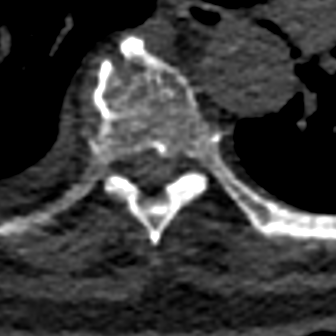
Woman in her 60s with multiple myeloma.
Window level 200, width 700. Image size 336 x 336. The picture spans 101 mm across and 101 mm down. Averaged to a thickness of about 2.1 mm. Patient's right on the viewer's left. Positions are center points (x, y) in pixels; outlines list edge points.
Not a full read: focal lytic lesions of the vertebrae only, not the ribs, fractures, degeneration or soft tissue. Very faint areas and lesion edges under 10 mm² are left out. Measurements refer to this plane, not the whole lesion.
Transverse CT image centered on the spine, standard (polyenergetic) image; low-dose, no contrast.
Thoracic spine.
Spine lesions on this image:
15 x 9 mm osteolytic lesion, outline (117, 55) (126, 60) (138, 60) (146, 70) (133, 75) (128, 85) (121, 85) (117, 97) (107, 98) (105, 94) (111, 87) (121, 85) (112, 61). 6 x 3 mm osteolytic lesion, at center (140, 134). 11 x 4 mm osteolytic lesion, outline (162, 73) (171, 73) (175, 77) (185, 91) (184, 101) (178, 101) (176, 90) (164, 84) (160, 76).
In all, three osteolytic lesions on this image. Largest: 15 x 9 mm.